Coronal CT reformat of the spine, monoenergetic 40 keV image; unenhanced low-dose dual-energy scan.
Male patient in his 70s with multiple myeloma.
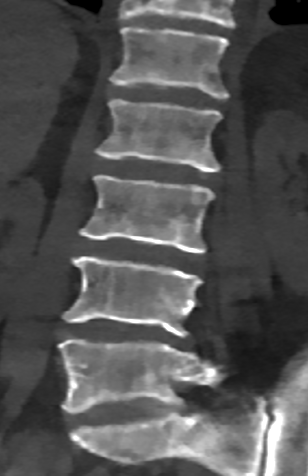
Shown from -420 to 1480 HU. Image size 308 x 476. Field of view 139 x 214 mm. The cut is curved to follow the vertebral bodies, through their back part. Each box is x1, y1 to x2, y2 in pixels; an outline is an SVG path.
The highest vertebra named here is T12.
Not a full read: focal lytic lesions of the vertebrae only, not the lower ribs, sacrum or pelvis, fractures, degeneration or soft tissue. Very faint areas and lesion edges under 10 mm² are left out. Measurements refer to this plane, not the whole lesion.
Levels shown: T12 to L5.
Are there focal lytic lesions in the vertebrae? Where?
[{"label": "focal lytic lesion", "size": "partly visible", "location": "x1=211 y1=0 x2=223 y2=8"},
{"label": "focal lytic lesion", "size": "11 by 6 mm", "location": "x1=103 y1=197 x2=126 y2=212"}]